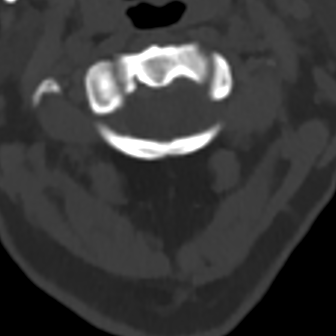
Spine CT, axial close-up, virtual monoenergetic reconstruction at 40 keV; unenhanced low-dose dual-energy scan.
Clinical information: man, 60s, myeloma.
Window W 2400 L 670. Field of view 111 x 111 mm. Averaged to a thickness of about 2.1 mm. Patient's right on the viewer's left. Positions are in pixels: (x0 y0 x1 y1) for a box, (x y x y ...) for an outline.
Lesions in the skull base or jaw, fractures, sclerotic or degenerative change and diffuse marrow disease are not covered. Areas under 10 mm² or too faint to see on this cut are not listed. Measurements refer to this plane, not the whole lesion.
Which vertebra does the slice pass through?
Levels in the slice: C1 and C2.
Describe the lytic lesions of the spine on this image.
No lytic lesion is recorded on this cut.